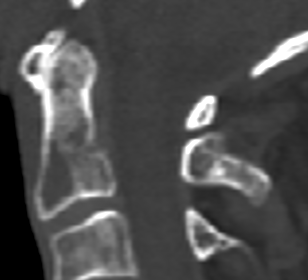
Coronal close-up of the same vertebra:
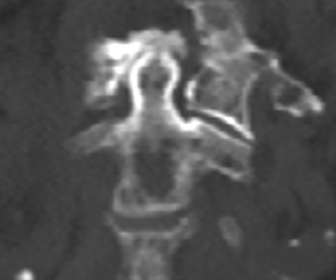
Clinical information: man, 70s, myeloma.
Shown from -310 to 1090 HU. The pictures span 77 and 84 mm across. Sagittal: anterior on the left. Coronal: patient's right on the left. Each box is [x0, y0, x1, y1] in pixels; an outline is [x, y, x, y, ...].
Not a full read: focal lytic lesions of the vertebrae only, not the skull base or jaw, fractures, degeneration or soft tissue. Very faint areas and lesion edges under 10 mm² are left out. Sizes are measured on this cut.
Two enlarged CT reformats of a vertebra, sagittal then coronal, standard (polyenergetic) image; unenhanced low-dose dual-energy scan.
The pictures show the cervical spine.
Centered on C2. Also in view: C1 and C3.
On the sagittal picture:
Lytic lesion, 17 x 7 mm, in 2 parts (size of the first), [42, 140, 72, 207] and [66, 132, 84, 143].
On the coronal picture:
15 x 11 mm lytic lesion, at [133, 139, 177, 198].